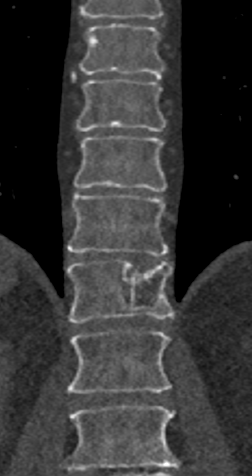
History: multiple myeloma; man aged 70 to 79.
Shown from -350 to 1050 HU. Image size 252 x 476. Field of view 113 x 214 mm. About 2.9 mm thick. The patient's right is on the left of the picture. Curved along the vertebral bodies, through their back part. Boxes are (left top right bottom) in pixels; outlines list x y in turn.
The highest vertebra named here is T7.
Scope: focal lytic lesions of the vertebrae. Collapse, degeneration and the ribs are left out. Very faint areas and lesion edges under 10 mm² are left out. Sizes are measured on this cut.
Spine CT, coronal reformat, conventional reconstruction; unenhanced low-dose dual-energy scan.
The image shows T7 to L2.
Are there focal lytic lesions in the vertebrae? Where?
8 x 3 mm focal osteolytic lesion, at (92 106 99 122). Focal osteolytic lesion, 5 x 3 mm, at (150 206 158 216). 17 x 9 mm focal osteolytic lesion, at (136 274 160 305).
In all, three focal osteolytic lesions on this image. Largest: 17 x 9 mm.